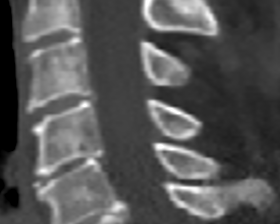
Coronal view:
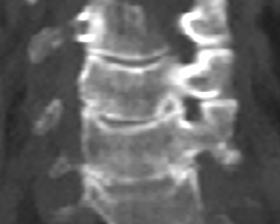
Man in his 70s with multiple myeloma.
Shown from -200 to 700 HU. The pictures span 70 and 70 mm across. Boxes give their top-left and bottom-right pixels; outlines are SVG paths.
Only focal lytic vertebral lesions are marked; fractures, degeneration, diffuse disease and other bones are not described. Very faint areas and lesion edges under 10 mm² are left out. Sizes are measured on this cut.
Two enlarged CT reformats of a vertebra, sagittal then coronal, 80 keV virtual monoenergetic image; low-dose, no contrast.
The pictures show the cervical spine.
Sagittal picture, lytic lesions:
No focal lytic lesion is marked on this image.
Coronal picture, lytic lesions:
No focal lytic lesion is marked on this image.